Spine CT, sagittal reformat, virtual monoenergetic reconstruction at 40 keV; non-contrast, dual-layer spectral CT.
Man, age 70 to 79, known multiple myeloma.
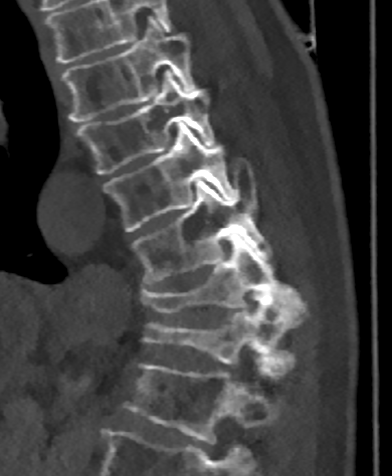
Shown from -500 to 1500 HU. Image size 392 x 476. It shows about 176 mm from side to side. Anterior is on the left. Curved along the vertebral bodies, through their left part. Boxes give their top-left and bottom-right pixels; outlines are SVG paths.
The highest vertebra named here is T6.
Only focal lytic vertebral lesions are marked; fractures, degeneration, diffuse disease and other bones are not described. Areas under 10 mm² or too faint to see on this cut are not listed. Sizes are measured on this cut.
Vertebrae in view: T6 to L3.
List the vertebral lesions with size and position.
Lytic lesion, 15 mm, in 2 parts (size of the first), outline M59 27H70V31L74 34L76 40L81 43L83 50L76 55H72L64 44L65 39Z and x1=92 y1=8 x2=102 y2=18. Lytic lesion, partly shown, at x1=112 y1=0 x2=120 y2=6. 18 mm lytic lesion, outline M94 69L100 73V80L97 87L100 89V103L102 107L98 109L87 96H80L78 92V89H84L86 87V82Z. Lytic lesion, 6 mm, at x1=121 y1=68 x2=131 y2=80. 6 mm lytic lesion, at x1=140 y1=75 x2=152 y2=88. Lytic lesion, 6 mm, at x1=171 y1=41 x2=183 y2=51. 16 mm lytic lesion, in 2 parts (size of the first), x1=117 y1=122 x2=150 y2=151 and x1=99 y1=132 x2=122 y2=161. 19 mm lytic lesion, outline M180 104L183 106V110L180 113L170 116L163 125L162 134L147 128V122L151 119L149 113L156 105H160L165 113H169L172 108Z. Lytic lesion, 25 mm, in 2 parts (size of the first), outline M152 168H156L161 176V180L166 182L169 189L168 203L165 206H160L153 201L152 211L146 213L141 208L139 210V218L136 219L130 211V198L134 192V186L144 182L156 195L162 189L153 184Z and x1=167 y1=168 x2=186 y2=180. 22 mm lytic lesion, in 2 parts (size of the first), x1=182 y1=206 x2=224 y2=244 and x1=149 y1=250 x2=181 y2=268. Lytic lesion, 28 mm, in 2 parts (size of the first), outline M179 377L187 378L190 382L206 381L210 378L222 379V388L215 396L213 407L208 415H203L195 421H188L182 417L173 418V410L176 409L173 400L177 387L175 382Z and x1=149 y1=404 x2=165 y2=412. 4 mm lytic lesion, at x1=158 y1=383 x2=165 y2=390. Partly shown lytic lesion, outline M126 440L137 443L144 449L158 452L157 457L160 460L146 468L149 472L152 473L155 467L178 452L185 461L182 469L185 472L179 475H113L114 466L122 464L119 462L117 450Z.
Total: 13 lytic lesions.